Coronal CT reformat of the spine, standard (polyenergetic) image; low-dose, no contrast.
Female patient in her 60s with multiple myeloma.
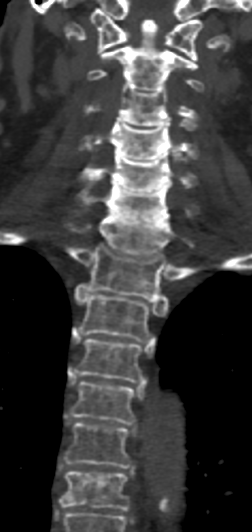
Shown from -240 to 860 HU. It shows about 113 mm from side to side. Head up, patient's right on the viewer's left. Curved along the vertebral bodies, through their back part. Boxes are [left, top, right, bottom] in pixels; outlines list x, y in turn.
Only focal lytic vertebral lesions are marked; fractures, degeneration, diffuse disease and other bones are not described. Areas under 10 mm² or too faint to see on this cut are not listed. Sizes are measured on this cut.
The image shows C1 to T7.
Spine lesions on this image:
Osteolytic lesion, 4 mm, at [145, 103, 153, 111]. 10 mm osteolytic lesion, at [117, 354, 127, 374]. Osteolytic lesion, 12 mm, at [102, 486, 124, 503]. Partly visible osteolytic lesion, at [104, 524, 116, 531].
In all, four osteolytic lesions on this image.